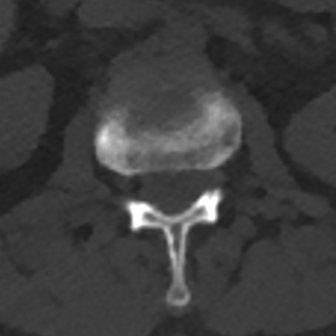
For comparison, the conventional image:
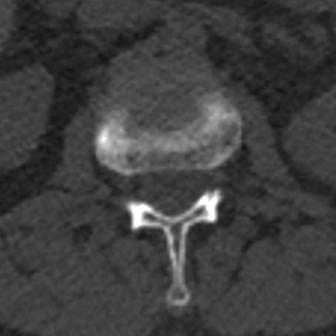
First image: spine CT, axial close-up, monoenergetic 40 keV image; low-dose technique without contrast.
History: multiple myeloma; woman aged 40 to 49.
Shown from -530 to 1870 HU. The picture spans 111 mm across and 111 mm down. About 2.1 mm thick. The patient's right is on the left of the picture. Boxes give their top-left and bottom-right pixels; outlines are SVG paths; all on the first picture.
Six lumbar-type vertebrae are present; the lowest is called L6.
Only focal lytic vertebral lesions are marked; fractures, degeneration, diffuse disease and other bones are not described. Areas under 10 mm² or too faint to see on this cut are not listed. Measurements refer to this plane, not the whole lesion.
The slice lies in the lumbar spine.
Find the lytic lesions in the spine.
No lytic lesion is recorded on this cut.